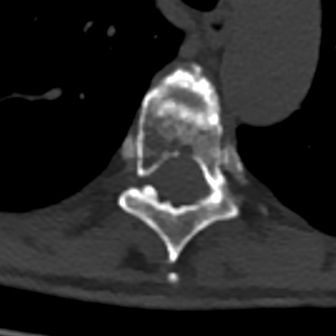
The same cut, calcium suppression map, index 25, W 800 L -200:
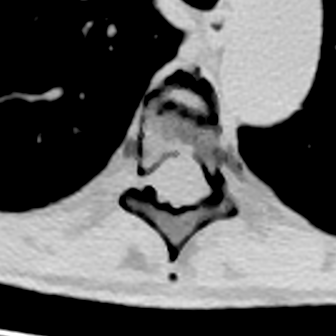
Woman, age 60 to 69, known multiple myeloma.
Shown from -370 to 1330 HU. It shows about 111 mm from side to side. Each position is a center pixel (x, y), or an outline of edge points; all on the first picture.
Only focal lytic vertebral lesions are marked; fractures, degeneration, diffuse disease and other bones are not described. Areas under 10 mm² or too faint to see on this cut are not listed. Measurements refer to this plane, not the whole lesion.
First image: transverse CT image centered on the spine, virtual monoenergetic reconstruction at 40 keV; non-contrast, dual-layer spectral CT.
The slice lies in the thoracic spine.
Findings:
- Osteolytic lesion, 15 x 5 mm, seen as 2 separate areas, of which the first was measured, outline (153, 133) (165, 142) (175, 140) (181, 145) (188, 145) (191, 151) (186, 154) (178, 149) (161, 151) (153, 149) (147, 142) and center (148, 162).